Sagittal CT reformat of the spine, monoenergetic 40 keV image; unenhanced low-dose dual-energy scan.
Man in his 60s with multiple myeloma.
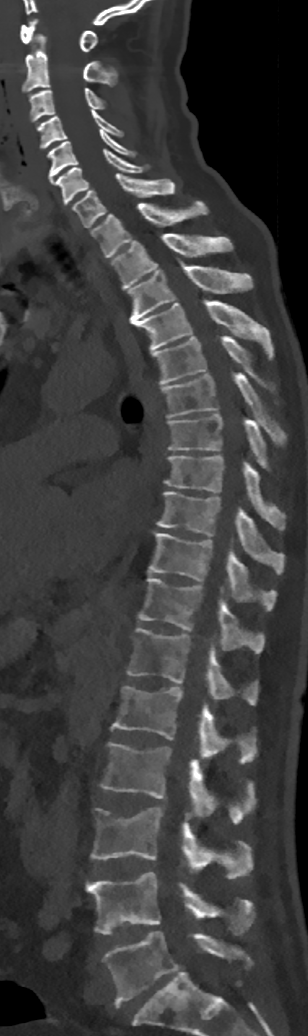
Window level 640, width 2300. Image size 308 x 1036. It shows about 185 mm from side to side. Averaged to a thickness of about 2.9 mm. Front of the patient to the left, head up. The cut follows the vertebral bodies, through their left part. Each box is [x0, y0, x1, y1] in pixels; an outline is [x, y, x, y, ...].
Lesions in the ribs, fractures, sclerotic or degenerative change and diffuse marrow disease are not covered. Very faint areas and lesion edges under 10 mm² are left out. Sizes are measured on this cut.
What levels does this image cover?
The image shows C1 to L5.
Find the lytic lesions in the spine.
9 x 5 mm focal osteolytic lesion, at [78, 204, 89, 217].
6 x 3 mm focal osteolytic lesion, at [97, 234, 102, 242].
6 x 3 mm focal osteolytic lesion, at [119, 264, 124, 272].
9 x 6 mm focal osteolytic lesion, at [143, 294, 155, 305].
9 x 8 mm focal osteolytic lesion, at [185, 396, 197, 408].
8 x 4 mm focal osteolytic lesion, at [201, 382, 208, 394].
10 x 8 mm focal osteolytic lesion, at [182, 435, 197, 447].
11 x 7 mm focal osteolytic lesion, at [199, 421, 216, 433].
7 x 5 mm focal osteolytic lesion, at [183, 475, 190, 485].
11 x 8 mm focal osteolytic lesion, at [170, 510, 185, 523].
9 x 5 mm focal osteolytic lesion, at [157, 556, 167, 568].
4 x 3 mm focal osteolytic lesion, at [166, 541, 170, 547].
19 x 8 mm focal osteolytic lesion, at [143, 647, 161, 674].
4 x 3 mm focal osteolytic lesion, at [129, 699, 133, 705].
7 x 5 mm focal osteolytic lesion, at [110, 777, 118, 786].
9 x 7 mm focal osteolytic lesion, at [103, 826, 116, 837].
7 x 4 mm focal osteolytic lesion, at [147, 842, 153, 852].
20 x 9 mm focal osteolytic lesion, at [104, 885, 134, 899].
13 x 8 mm focal osteolytic lesion, in 2 parts (size of the first), [113, 950, 133, 965] and [161, 953, 172, 968].